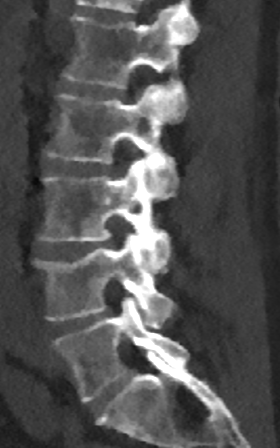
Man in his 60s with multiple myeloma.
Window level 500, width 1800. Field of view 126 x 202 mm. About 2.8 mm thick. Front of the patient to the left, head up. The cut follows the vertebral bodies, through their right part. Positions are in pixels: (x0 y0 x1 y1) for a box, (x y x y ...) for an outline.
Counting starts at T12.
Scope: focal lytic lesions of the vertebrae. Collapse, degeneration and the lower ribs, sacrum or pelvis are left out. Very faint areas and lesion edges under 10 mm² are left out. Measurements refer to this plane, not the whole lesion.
Sagittal CT reformat of the spine, monoenergetic 40 keV image; unenhanced low-dose dual-energy scan.
Levels shown: T12 to L5.
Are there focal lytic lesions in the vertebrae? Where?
| Label | Size on this cut | Position |
|---|---|---|
| focal osteolytic lesion | 19 x 12 mm | outline (111 32 115 33 110 36 111 38 117 37 124 40 135 40 135 42 131 44 132 49 127 62 121 62 121 59 113 58 111 56 101 56 95 52 112 43 107 40) |
| focal osteolytic lesion | 16 x 12 mm | outline (86 125 99 126 95 129 98 132 95 132 94 135 100 137 99 142 101 145 96 152 91 153 94 156 86 156 83 153 85 150 77 147 77 145 84 145 87 143 89 137 82 135 80 131 75 130 74 128 80 128) |
| focal osteolytic lesion | 17 x 13 mm | outline (79 188 91 189 87 196 90 197 90 200 95 204 86 210 89 212 88 216 82 216 78 221 74 221 76 216 71 209 80 210 82 208 80 206 81 202 79 200 61 199 74 199 76 197 75 193 80 191) |
| focal osteolytic lesion | 12 x 5 mm | (79 360 92 383) |